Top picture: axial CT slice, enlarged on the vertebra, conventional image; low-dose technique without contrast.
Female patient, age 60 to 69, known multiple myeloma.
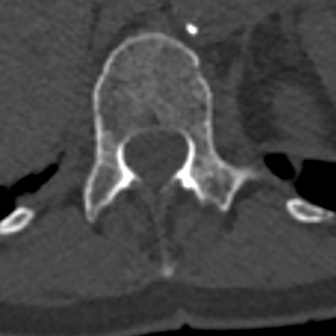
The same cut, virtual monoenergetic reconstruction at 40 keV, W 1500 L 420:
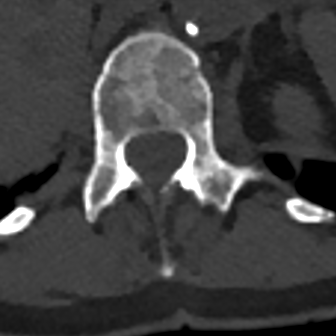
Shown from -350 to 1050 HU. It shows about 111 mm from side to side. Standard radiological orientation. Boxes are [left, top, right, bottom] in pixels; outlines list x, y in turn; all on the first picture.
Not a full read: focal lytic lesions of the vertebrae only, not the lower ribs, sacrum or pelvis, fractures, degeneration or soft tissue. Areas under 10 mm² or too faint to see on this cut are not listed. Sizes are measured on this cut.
Lumbar spine.
Recorded lesions:
- 11 x 6 mm osteolytic lesion, at [103, 104, 123, 136].
- 6 x 4 mm osteolytic lesion, at [106, 78, 122, 91].